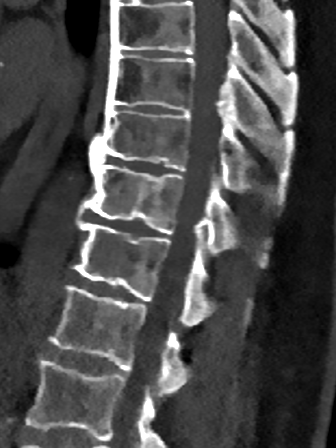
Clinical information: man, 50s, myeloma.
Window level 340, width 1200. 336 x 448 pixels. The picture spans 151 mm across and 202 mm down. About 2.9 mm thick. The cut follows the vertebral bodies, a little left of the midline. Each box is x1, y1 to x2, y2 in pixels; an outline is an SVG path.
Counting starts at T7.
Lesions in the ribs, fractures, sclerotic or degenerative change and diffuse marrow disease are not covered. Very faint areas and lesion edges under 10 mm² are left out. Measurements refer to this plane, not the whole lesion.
Sagittal CT reformat of the spine, 40 keV virtual monoenergetic image; unenhanced low-dose dual-energy scan.
Levels shown: T7 to L2.
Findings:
19 mm lytic lesion, at x1=119 y1=8 x2=157 y2=45. Lytic lesion, 8 mm, at x1=180 y1=18 x2=188 y2=34. 20 mm lytic lesion, at x1=115 y1=58 x2=140 y2=100. 8 mm lytic lesion, at x1=178 y1=74 x2=190 y2=91. Lytic lesion, 9 mm, at x1=169 y1=129 x2=183 y2=145. 6 mm lytic lesion, at x1=110 y1=173 x2=121 y2=183. 4 mm lytic lesion, at x1=147 y1=261 x2=155 y2=268.
In all, seven lytic lesions on this image.